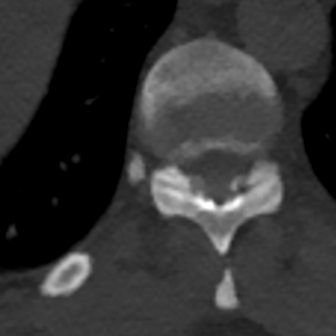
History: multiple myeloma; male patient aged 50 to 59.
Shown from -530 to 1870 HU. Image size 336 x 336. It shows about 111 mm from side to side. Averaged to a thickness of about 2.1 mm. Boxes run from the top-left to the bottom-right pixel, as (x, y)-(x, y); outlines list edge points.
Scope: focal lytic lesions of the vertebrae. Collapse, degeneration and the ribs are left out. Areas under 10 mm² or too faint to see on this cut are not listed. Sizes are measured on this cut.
Axial CT slice, enlarged on the vertebra, 40 keV virtual monoenergetic image; low-dose technique without contrast.
Region: thoracic spine.
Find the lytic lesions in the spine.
No lytic lesion was outlined on this cut.